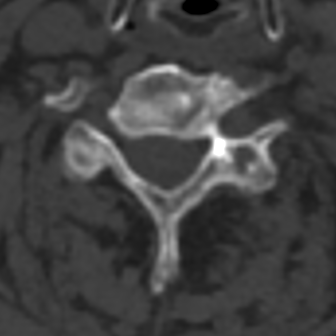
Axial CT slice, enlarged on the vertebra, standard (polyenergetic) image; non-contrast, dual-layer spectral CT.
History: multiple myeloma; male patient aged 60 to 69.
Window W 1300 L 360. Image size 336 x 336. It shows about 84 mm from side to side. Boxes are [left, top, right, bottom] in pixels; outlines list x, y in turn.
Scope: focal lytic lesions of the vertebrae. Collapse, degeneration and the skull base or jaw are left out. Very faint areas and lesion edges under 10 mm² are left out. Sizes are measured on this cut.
The slice lies in the cervical spine.
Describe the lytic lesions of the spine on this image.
| Label | Size on this cut | Position |
|---|---|---|
| focal lytic lesion | 5 x 3 mm | [147, 81, 165, 94] |
| focal lytic lesion | 5 x 4 mm | [237, 147, 251, 168] |